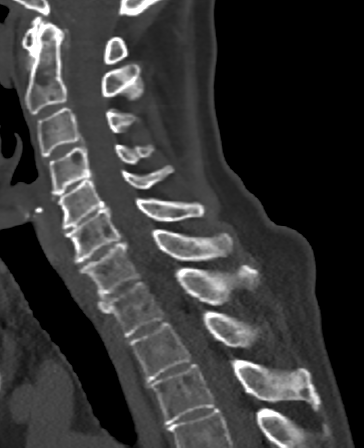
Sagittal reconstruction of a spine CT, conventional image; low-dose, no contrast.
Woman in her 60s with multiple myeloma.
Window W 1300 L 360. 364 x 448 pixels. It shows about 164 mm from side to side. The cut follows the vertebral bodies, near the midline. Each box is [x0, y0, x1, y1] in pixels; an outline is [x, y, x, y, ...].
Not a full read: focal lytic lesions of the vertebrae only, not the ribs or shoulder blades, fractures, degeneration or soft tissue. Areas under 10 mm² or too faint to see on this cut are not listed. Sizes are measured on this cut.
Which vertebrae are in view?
The image shows C1 to T4.
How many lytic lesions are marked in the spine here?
Six focal osteolytic lesions.
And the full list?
- 8 x 6 mm focal osteolytic lesion, at [35, 69, 47, 85].
- 6 x 4 mm focal osteolytic lesion, at [71, 152, 80, 164].
- 6 x 3 mm focal osteolytic lesion, at [81, 230, 88, 241].
- 5 x 4 mm focal osteolytic lesion, at [102, 227, 111, 236].
- 8 x 4 mm focal osteolytic lesion, at [100, 259, 113, 275].
- 5 x 4 mm focal osteolytic lesion, at [183, 375, 192, 384].